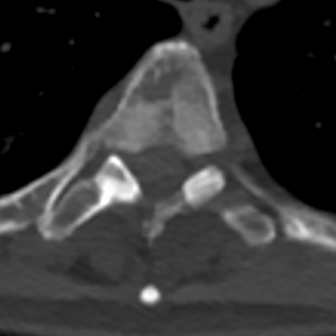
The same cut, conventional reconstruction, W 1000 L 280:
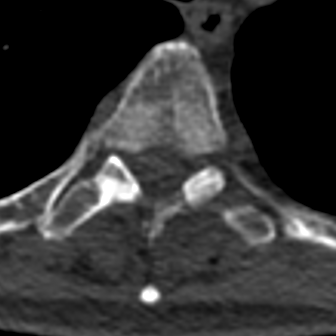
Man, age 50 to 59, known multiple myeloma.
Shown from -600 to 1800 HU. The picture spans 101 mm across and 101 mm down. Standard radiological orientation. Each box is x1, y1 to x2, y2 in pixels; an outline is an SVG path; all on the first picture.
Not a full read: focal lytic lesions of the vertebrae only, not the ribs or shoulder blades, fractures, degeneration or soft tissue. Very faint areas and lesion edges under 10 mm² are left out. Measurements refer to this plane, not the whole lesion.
First image: spine CT, axial close-up, virtual monoenergetic reconstruction at 40 keV; unenhanced low-dose dual-energy scan.
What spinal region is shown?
Thoracic spine.
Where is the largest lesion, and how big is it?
1.3 x 0.7 cm focal osteolytic lesion, outline M171 71H177L178 77L169 84L165 97L146 100L142 95V85H155L163 75Z.